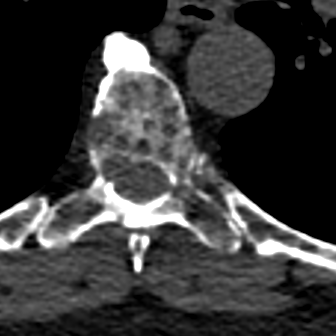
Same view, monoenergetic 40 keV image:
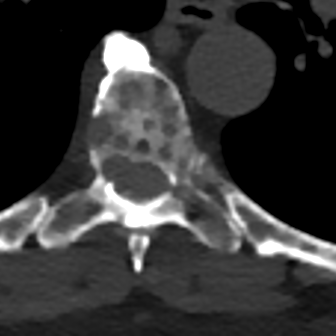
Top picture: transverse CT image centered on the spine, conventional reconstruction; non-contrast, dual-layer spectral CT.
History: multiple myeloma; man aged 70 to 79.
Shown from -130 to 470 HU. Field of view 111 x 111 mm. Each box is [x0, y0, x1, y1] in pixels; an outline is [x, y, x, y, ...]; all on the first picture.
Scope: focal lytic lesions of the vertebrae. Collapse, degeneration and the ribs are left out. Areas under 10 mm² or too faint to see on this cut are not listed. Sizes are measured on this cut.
Thoracic spine.
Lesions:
- 15 x 10 mm focal lytic lesion, in 3 parts (size of the first), [90, 115, 127, 149], [158, 145, 171, 158] and [136, 139, 148, 152].
- 10 x 6 mm focal lytic lesion, at [102, 153, 127, 179].
- 4 x 3 mm focal lytic lesion, at [143, 119, 154, 129].
- 6 x 4 mm focal lytic lesion, at [155, 79, 166, 96].
- 5 x 4 mm focal lytic lesion, at [161, 124, 175, 135].
- 6 x 4 mm focal lytic lesion, at [176, 158, 187, 176].